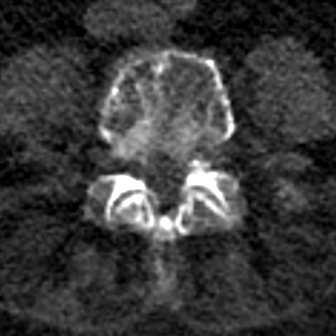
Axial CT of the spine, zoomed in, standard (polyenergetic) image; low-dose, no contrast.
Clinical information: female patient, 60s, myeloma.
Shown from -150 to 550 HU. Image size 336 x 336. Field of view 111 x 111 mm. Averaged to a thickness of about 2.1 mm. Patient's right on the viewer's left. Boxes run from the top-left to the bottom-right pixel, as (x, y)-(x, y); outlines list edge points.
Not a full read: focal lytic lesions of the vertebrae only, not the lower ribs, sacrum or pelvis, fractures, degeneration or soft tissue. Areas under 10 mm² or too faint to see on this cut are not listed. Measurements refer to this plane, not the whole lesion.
The slice lies in the lumbar spine.
The vertebra's cross-section is at (99, 49)-(235, 280).
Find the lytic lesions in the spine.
2.5 x 0.9 cm focal lytic lesion, outline (143, 63) (149, 64) (152, 78) (142, 76) (136, 80) (135, 95) (140, 110) (135, 116) (135, 121) (120, 134) (108, 128) (107, 122) (114, 112) (123, 114) (130, 110) (130, 104) (122, 101) (124, 96) (122, 84) (125, 78) (134, 77) (136, 67). Focal lytic lesion, 1.9 x 1.0 cm, outline (178, 63) (188, 63) (200, 73) (184, 90) (181, 104) (176, 109) (175, 116) (170, 118) (168, 116) (170, 100) (178, 94) (179, 90) (174, 85) (166, 83) (165, 75). Focal lytic lesion, 0.7 x 0.4 cm, at (213, 106)-(224, 127).
Summary: three focal lytic lesions. Largest: 2.5 x 0.9 cm.